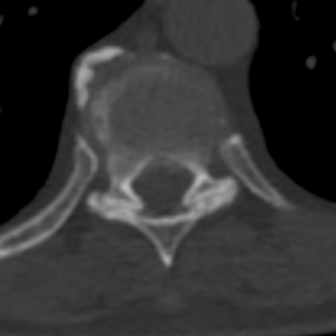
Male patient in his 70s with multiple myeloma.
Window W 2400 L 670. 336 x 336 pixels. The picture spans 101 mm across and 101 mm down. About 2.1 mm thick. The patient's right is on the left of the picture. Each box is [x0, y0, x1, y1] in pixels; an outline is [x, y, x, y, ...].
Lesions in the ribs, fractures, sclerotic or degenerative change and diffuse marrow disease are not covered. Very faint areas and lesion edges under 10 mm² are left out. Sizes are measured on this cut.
Axial CT slice, enlarged on the vertebra, conventional reconstruction; non-contrast, dual-layer spectral CT.
The slice lies in the thoracic spine.
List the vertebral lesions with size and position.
No focal lytic lesion is marked on this image.